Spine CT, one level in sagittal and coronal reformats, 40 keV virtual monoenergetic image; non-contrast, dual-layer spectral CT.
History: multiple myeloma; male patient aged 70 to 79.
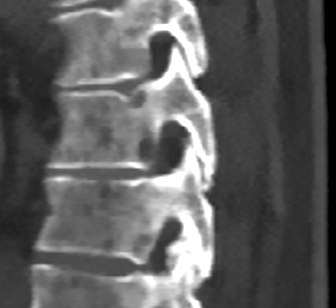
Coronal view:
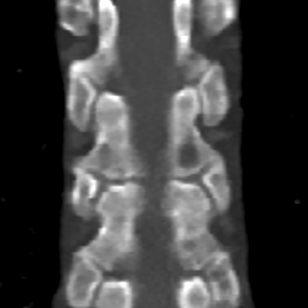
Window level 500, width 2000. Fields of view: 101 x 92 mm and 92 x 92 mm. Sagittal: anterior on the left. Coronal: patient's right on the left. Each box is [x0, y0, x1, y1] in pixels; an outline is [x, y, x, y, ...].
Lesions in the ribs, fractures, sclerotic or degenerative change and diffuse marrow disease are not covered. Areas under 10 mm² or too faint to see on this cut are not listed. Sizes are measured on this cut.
The pictures show the thoracic spine.
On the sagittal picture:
| Finding | Size | Location |
|---|---|---|
| focal lytic lesion | 0.6 x 0.3 cm | [100, 127, 109, 145] |
| focal lytic lesion | 0.5 x 0.3 cm | [130, 93, 145, 107] |
| focal lytic lesion | 0.6 x 0.4 cm | [139, 137, 151, 157] |
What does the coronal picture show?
| Label | Size on this cut | Position |
|---|---|---|
| focal lytic lesion | 0.7 x 0.5 cm | [180, 144, 196, 165] |
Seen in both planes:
The lesion at [139, 137, 151, 157] (sagittal) is the one at [180, 144, 196, 165] (coronal): 4 mm front to back, 5 mm side to side, 6 mm tall.